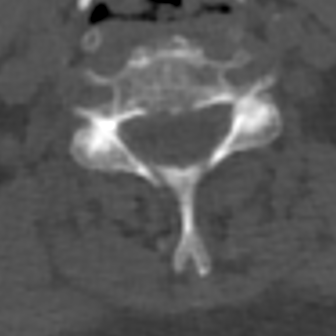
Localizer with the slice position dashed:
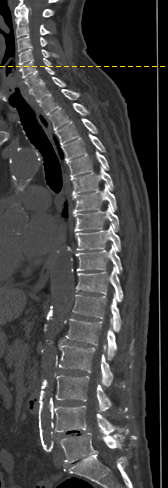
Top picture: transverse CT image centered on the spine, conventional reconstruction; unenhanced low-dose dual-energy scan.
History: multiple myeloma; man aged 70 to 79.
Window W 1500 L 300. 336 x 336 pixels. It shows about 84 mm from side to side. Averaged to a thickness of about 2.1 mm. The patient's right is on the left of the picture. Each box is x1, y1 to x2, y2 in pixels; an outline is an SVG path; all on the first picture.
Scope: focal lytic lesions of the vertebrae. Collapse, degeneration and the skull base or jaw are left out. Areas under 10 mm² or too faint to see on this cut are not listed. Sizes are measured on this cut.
Levels in the slice: C5 and C6.
Vertebra: x1=70 y1=43 x2=282 y2=177.
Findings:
Lytic lesion, 7 x 5 mm, at x1=189 y1=64 x2=217 y2=84.